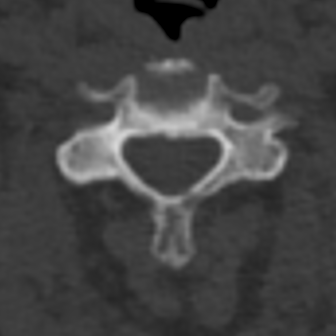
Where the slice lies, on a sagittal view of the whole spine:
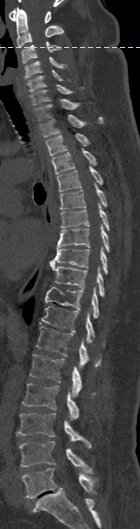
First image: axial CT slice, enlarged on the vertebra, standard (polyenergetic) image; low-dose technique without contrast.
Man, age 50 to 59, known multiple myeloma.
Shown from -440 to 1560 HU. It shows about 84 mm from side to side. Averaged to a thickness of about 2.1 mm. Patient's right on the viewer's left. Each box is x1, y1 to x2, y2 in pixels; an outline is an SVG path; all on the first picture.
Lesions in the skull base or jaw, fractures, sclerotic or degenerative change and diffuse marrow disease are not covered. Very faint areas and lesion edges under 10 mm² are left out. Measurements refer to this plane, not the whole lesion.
The slice cuts parts of C2 and C3.
Vertebra: x1=56 y1=75 x2=294 y2=269.
Findings:
No focal lytic lesion is marked on this image.